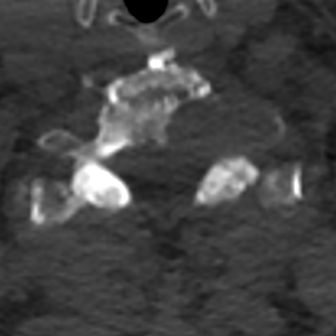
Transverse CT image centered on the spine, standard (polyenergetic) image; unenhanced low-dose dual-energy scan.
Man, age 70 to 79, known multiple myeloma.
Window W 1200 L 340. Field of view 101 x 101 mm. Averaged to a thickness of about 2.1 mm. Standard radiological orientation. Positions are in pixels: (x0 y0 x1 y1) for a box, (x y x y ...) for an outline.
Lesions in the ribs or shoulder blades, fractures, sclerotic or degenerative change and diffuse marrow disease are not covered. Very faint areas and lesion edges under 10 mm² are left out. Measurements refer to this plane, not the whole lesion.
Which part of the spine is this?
The slice lies in the cervical and thoracic spine.
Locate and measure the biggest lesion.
18 x 13 mm focal osteolytic lesion, at (168 90 216 145).